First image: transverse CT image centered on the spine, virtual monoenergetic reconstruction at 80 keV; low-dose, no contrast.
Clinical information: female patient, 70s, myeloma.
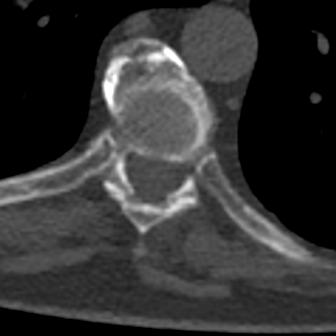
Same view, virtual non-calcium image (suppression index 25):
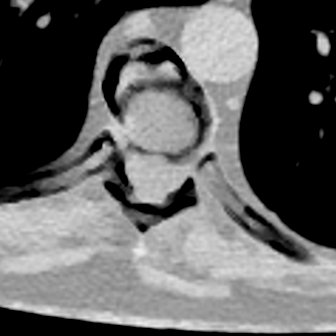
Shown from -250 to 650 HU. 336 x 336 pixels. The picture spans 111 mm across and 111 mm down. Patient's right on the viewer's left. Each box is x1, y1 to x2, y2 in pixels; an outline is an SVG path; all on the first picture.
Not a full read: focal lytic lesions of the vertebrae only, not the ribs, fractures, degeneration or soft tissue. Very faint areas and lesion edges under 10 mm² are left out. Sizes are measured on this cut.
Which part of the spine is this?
The slice lies in the thoracic spine.
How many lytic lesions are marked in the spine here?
One osteolytic lesion.
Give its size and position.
- 1.4 x 0.7 cm osteolytic lesion, in 2 parts (size of the first), outline M127 64L146 65V74L137 77L124 93L117 97L119 77Z and x1=156 y1=62 x2=178 y2=77.